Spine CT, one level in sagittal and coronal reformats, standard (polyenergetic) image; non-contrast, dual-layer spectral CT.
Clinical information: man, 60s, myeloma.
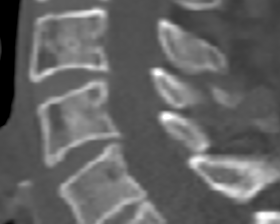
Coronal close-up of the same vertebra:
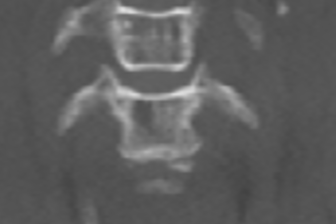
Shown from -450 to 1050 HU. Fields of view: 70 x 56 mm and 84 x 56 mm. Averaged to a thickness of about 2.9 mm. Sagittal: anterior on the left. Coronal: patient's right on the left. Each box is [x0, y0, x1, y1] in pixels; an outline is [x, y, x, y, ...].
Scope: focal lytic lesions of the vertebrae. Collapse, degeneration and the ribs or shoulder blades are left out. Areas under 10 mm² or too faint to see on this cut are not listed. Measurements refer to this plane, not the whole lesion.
Cervical spine.
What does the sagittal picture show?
6 x 5 mm focal osteolytic lesion, at [37, 47, 56, 69]. Focal osteolytic lesion, 7 x 4 mm, at [49, 104, 64, 132].
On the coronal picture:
Focal osteolytic lesion, 9 x 6 mm, at [132, 100, 155, 132].
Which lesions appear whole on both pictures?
The lesion at [49, 104, 64, 132] (sagittal) is the one at [132, 100, 155, 132] (coronal): 4 mm front to back, 6 mm side to side, 8 mm tall.